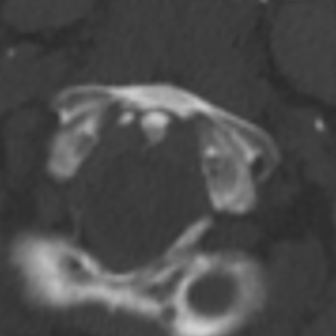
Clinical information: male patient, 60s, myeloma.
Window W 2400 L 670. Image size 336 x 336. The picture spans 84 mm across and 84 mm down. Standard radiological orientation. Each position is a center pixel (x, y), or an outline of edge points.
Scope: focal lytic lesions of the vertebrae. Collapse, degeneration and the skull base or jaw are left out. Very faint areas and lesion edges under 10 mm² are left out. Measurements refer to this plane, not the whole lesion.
Axial CT of the spine, zoomed in, conventional reconstruction; low-dose technique without contrast.
Levels in the slice: C1 and C2.
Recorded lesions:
No lytic lesion was outlined on this cut.